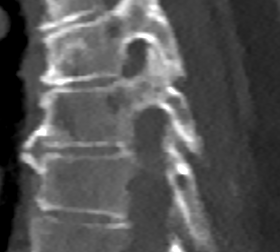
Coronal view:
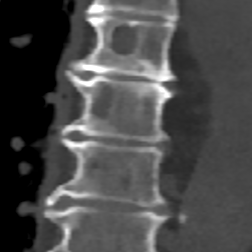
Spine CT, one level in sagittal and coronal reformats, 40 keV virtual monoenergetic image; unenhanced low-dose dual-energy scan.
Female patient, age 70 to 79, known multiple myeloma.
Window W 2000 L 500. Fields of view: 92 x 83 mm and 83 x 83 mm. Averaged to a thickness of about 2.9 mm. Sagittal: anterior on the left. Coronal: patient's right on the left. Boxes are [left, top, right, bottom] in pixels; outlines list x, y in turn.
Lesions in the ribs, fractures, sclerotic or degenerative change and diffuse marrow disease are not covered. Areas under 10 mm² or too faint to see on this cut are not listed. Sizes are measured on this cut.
The pictures show the thoracic spine.
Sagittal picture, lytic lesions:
| Finding | Size | Location |
|---|---|---|
| lytic lesion | 6 x 3 mm | [108, 20, 118, 37] |
| lytic lesion | 13 x 5 mm | [58, 97, 74, 134] |
| lytic lesion | 8 x 5 mm | [108, 92, 122, 113] |
| lytic lesion | 7 x 3 mm | [58, 174, 77, 182] |
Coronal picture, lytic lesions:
| Label | Size on this cut | Position |
|---|---|---|
| lytic lesion | 10 x 8 mm | seen as 2 separate areas, of which the first was measured, [112, 26, 137, 53] and [143, 36, 158, 59] |
| lytic lesion | 11 x 6 mm | [92, 87, 112, 118] |
| lytic lesion | 7 x 3 mm | [89, 160, 110, 171] |
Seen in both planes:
The lesion at [58, 97, 74, 134] (sagittal) is the one at [92, 87, 112, 118] (coronal): 5 mm front to back, 7 mm side to side, 12 mm tall.
The lesion at [58, 174, 77, 182] (sagittal) is the one at [89, 160, 110, 171] (coronal): 6 mm front to back, 7 mm side to side, 4 mm tall.